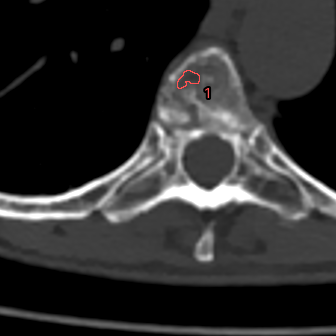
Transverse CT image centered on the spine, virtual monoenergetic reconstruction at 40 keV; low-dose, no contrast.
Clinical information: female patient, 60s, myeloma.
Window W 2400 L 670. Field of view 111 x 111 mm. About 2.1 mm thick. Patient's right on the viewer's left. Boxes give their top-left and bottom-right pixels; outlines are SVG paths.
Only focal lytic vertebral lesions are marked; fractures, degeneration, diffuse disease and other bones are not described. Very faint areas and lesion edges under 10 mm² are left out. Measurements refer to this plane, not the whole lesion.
Region: thoracic spine.
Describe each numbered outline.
1. Focal lytic lesion, 8 by 5 mm, at x1=178 y1=71 x2=198 y2=87.